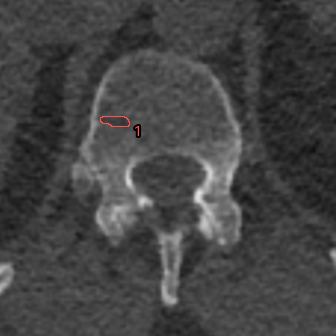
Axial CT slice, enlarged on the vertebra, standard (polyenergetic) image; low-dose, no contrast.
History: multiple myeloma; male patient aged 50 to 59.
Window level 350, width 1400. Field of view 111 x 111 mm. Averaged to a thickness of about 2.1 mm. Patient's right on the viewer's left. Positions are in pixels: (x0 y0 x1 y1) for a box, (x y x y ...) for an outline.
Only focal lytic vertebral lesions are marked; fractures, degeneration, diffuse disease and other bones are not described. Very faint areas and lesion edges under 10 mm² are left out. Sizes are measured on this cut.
Thoracic spine.
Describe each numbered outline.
1. Focal lytic lesion, 9 by 3 mm, at (101 117 128 125).